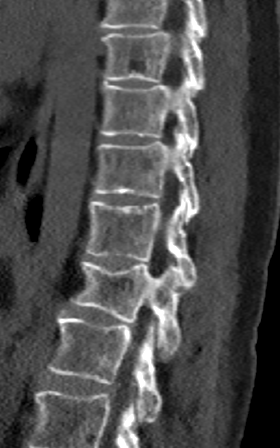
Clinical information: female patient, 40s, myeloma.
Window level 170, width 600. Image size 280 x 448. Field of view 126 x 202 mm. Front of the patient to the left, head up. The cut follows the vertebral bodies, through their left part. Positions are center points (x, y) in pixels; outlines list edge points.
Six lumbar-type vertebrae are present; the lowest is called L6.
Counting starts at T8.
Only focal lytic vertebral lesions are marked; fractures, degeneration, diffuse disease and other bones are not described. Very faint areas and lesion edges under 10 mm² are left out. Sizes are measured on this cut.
Sagittal CT reformat of the spine, virtual monoenergetic reconstruction at 120 keV; low-dose technique without contrast.
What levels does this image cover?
The image shows T8 to L3.
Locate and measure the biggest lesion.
Osteolytic lesion, 15 x 10 mm, at center (138, 58).
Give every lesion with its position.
- Osteolytic lesion, 15 x 10 mm, at center (138, 58).
- Osteolytic lesion, 6 x 5 mm, at center (145, 163).